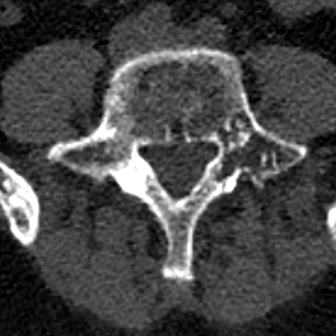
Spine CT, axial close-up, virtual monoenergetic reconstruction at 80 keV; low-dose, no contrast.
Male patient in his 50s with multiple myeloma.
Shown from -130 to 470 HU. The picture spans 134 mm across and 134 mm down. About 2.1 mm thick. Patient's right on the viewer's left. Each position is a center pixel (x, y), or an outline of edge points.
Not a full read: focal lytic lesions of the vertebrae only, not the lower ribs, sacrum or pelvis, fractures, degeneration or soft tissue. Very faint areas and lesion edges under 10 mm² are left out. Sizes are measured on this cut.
The slice lies in the lumbar spine.
The slice passes through L5.
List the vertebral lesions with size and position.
- Lytic lesion, 9 by 4 mm, at center (144, 80).
- Lytic lesion, 8 by 5 mm, at center (176, 130).
- Lytic lesion, 26 by 13 mm, outline (255, 132) (270, 144) (269, 148) (260, 153) (260, 167) (254, 170) (248, 165) (236, 165) (233, 167) (233, 172) (230, 175) (218, 180) (217, 175) (222, 169) (222, 160) (225, 154) (244, 147) (251, 140) (251, 136).